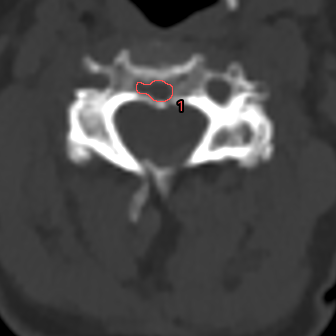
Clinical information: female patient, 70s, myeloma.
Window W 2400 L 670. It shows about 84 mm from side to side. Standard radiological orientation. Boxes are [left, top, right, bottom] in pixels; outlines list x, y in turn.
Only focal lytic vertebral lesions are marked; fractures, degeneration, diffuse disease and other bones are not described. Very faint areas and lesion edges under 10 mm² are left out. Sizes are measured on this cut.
Axial CT of the spine, zoomed in, monoenergetic 40 keV image; unenhanced low-dose dual-energy scan.
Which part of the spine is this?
Cervical spine.
This is C3.
C3 lies at [64, 51, 273, 215].
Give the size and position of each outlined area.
1. 9 by 5 mm focal lytic lesion, at [137, 81, 171, 100].